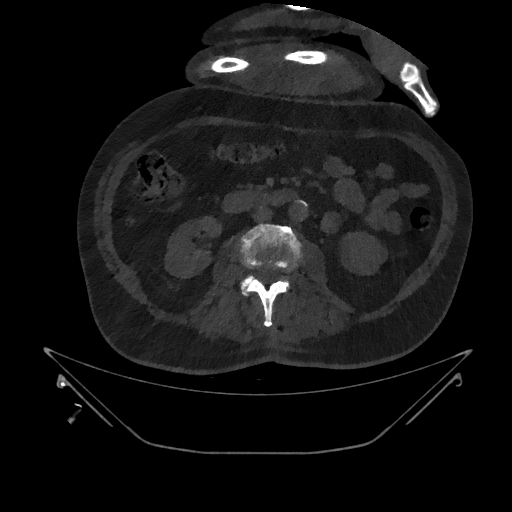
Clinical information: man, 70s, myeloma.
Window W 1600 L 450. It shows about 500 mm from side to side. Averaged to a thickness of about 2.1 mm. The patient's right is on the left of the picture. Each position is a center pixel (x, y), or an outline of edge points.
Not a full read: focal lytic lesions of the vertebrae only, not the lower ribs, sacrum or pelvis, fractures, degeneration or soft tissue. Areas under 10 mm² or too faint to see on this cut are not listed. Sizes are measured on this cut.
Axial CT slice of the trunk, virtual monoenergetic reconstruction at 40 keV; unenhanced low-dose dual-energy scan.
The slice lies in the lumbar spine.
Lesions:
No lytic lesion is recorded on this cut.